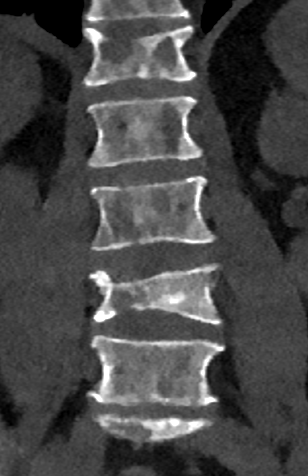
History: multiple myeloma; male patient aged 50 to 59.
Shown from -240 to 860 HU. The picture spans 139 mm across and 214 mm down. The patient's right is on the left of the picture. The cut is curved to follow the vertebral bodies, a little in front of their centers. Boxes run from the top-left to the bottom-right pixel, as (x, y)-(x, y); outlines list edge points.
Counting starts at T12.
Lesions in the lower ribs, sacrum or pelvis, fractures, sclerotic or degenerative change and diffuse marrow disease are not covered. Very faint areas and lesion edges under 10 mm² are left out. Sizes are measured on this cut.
Coronal reconstruction of a spine CT, 40 keV virtual monoenergetic image; unenhanced low-dose dual-energy scan.
Levels shown: T12 to L5.
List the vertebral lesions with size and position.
Partly shown osteolytic lesion, at (110, 0)-(124, 10).
Partly shown osteolytic lesion, at (147, 0)-(155, 11).
16 x 10 mm osteolytic lesion, in 2 parts (size of the first), (99, 41)-(132, 63) and (154, 37)-(175, 70).
13 x 9 mm osteolytic lesion, at (104, 116)-(126, 140).
24 x 9 mm osteolytic lesion, at (162, 102)-(181, 154).
25 x 14 mm osteolytic lesion, in 2 parts (size of the first), outline (107, 192) (107, 200) (109, 202) (114, 199) (116, 194) (122, 194) (122, 212) (129, 217) (132, 208) (132, 221) (136, 227) (140, 224) (140, 236) (136, 239) (121, 238) (115, 241) (109, 219) (111, 205) (108, 205) (107, 212) (104, 208) and (102, 226)-(109, 246).
9 x 5 mm osteolytic lesion, at (176, 199)-(190, 216).
13 x 10 mm osteolytic lesion, in 2 parts (size of the first), (110, 290)-(136, 312) and (139, 286)-(144, 306).
5 x 3 mm osteolytic lesion, at (114, 366)-(124, 373).
8 x 5 mm osteolytic lesion, at (158, 382)-(169, 395).
9 x 6 mm osteolytic lesion, at (175, 356)-(189, 372).